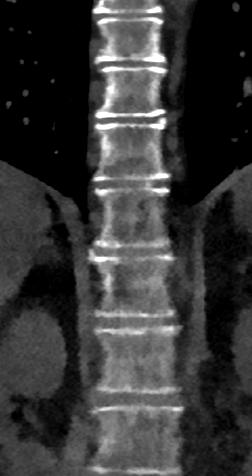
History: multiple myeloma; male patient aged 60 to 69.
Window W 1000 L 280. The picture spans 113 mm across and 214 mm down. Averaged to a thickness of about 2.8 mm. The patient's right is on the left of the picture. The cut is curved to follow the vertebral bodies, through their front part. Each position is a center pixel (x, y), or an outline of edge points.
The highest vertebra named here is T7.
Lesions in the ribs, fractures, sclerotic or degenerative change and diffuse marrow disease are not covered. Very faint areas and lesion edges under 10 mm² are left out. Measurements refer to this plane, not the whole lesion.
Coronal CT reformat of the spine, 40 keV virtual monoenergetic image; non-contrast, dual-layer spectral CT.
Levels shown: T7 to L2.
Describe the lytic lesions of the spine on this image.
Osteolytic lesion, 6 x 4 mm, at center (141, 225). 13 x 8 mm osteolytic lesion, at center (122, 289).
In all, two osteolytic lesions on this image. Largest: 13 x 8 mm.